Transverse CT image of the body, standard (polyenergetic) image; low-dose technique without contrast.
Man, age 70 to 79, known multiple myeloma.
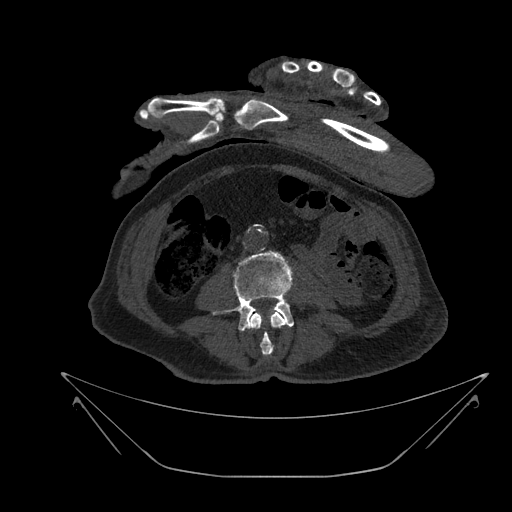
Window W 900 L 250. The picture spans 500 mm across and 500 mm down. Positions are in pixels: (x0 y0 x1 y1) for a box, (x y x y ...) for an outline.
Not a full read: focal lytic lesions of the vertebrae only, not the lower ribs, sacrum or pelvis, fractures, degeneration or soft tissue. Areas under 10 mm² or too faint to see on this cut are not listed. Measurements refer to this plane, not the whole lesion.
Lumbar spine.
The slice cuts parts of L3 and L4.
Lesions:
No focal lytic lesion is marked on this image.